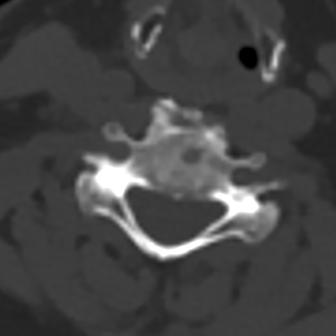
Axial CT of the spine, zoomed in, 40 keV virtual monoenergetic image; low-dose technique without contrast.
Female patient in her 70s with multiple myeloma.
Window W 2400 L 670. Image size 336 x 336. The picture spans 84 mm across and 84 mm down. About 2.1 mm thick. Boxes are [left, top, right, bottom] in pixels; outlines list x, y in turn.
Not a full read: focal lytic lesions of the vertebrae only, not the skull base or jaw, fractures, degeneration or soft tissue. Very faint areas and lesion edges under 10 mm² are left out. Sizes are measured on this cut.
Cervical spine.
The slice passes through C5.
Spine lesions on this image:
5 x 4 mm focal lytic lesion, at [184, 149, 201, 163].